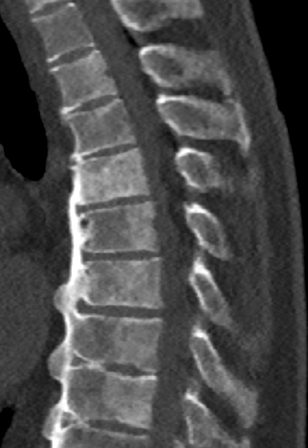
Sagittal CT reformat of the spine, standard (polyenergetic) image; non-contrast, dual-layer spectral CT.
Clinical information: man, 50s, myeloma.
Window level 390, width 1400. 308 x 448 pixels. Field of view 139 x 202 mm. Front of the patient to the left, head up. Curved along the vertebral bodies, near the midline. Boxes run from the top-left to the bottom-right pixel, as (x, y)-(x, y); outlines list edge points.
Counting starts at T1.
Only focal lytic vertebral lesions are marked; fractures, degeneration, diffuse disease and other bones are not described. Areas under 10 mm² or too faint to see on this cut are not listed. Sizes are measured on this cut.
Vertebrae in view: T1 to T10.
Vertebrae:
T1: (24, 0)-(57, 12)
T2: (33, 0)-(201, 60)
T3: (50, 44)-(231, 111)
T4: (65, 93)-(250, 158)
T5: (69, 146)-(253, 205)
T6: (67, 203)-(229, 258)
T7: (67, 246)-(231, 327)
T8: (54, 285)-(255, 426)
T9: (43, 343)-(249, 447)
T10: (48, 422)-(183, 447)
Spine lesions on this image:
| Label | Size on this cut | Position |
|---|---|---|
| focal osteolytic lesion | 6 x 4 mm | (69, 87)-(79, 99) |
| focal osteolytic lesion | 12 x 8 mm | (85, 376)-(105, 397) |
| focal osteolytic lesion | 4 x 3 mm | (74, 430)-(81, 437) |